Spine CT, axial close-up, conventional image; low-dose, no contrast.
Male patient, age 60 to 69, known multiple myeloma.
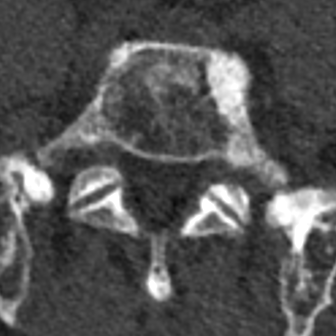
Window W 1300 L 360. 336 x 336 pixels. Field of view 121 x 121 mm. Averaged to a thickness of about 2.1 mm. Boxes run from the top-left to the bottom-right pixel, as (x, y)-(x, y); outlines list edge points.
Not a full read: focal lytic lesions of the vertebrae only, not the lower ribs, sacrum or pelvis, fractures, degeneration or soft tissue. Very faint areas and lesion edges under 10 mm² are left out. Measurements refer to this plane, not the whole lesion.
Lumbar spine.
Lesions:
Focal osteolytic lesion, 25 mm, in 3 parts (size of the first), outline (128, 93) (139, 100) (142, 95) (144, 96) (140, 104) (153, 115) (151, 126) (159, 126) (169, 136) (166, 151) (139, 148) (138, 142) (142, 136) (138, 132) (125, 132) (122, 127) (117, 126) (124, 112) (124, 97), (119, 65)-(142, 89) and outline (201, 77) (202, 82) (207, 85) (206, 94) (198, 97) (177, 97) (174, 102) (168, 99) (168, 93) (174, 90) (182, 90) (195, 95) (200, 88). 8 mm focal osteolytic lesion, at (211, 120)-(226, 140).
Summary: two focal osteolytic lesions. Largest: 25 mm.